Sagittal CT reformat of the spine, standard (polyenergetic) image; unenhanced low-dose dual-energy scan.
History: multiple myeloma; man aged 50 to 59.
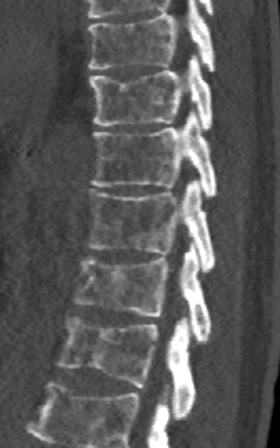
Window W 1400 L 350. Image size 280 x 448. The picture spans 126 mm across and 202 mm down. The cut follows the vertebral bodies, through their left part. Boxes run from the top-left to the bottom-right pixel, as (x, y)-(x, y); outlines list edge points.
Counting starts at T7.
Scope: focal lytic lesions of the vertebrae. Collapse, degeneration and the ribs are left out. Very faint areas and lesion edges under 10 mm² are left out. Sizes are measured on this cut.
The image shows T7 to L2.
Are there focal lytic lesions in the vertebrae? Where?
[{"label": "focal lytic lesion", "size": "partly visible", "location": "(98, 0)-(119, 10)"},
{"label": "focal lytic lesion", "size": "2.0 x 1.2 cm", "location": "outline (124, 34) (136, 36) (133, 41) (136, 49) (133, 52) (116, 53) (115, 55) (117, 58) (122, 58) (120, 62) (99, 61) (96, 56) (96, 45) (107, 45) (111, 42) (118, 48) (124, 49) (131, 44) (127, 40) (122, 40) (124, 38) (123, 36) (118, 37)"},
{"label": "focal lytic lesion", "size": "2.2 x 1.5 cm", "location": "seen as 2 separate areas, of which the first was measured, outline (109, 85) (116, 86) (117, 91) (122, 94) (131, 88) (142, 87) (144, 89) (144, 97) (142, 99) (146, 102) (146, 108) (144, 109) (139, 103) (139, 100) (134, 96) (122, 95) (114, 99) (107, 98) (106, 107) (113, 101) (118, 108) (122, 106) (125, 100) (130, 104) (126, 115) (116, 115) (107, 119) (105, 116) (106, 112) (103, 100) (109, 90) and (156, 82)-(174, 100)"},
{"label": "focal lytic lesion", "size": "3.2 x 1.9 cm", "location": "outline (142, 137) (158, 138) (157, 141) (161, 144) (156, 148) (170, 153) (147, 158) (159, 162) (153, 177) (151, 178) (150, 172) (145, 172) (141, 179) (130, 173) (129, 179) (107, 181) (105, 165) (114, 163) (120, 167) (123, 164) (129, 164) (130, 157) (121, 149) (130, 148) (133, 139)"},
{"label": "focal lytic lesion", "size": "2.4 x 1.3 cm", "location": "seen as 2 separate areas, of which the first was measured, outline (142, 202) (150, 203) (150, 206) (156, 210) (168, 210) (169, 214) (167, 219) (161, 223) (151, 223) (148, 226) (148, 231) (137, 229) (131, 235) (122, 235) (125, 219) (135, 221) (141, 218) and (101, 199)-(120, 226)"},
{"label": "focal lytic lesion", "size": "1.0 x 0.8 cm", "location": "seen as 3 separate areas, of which the first was measured, (126, 269)-(144, 287), (96, 268)-(110, 287) and (85, 289)-(97, 297)"},
{"label": "focal lytic lesion", "size": "0.6 x 0.2 cm", "location": "(69, 349)-(74, 361)"},
{"label": "focal lytic lesion", "size": "1.8 x 1.1 cm", "location": "seen as 2 separate areas, of which the first was measured, (109, 332)-(148, 358) and (75, 329)-(98, 345)"},
{"label": "focal lytic lesion", "size": "0.5 x 0.4 cm", "location": "(83, 353)-(91, 363)"},
{"label": "focal lytic lesion", "size": "1.0 x 0.5 cm", "location": "(118, 365)-(140, 375)"},
{"label": "focal lytic lesion", "size": "1.7 x 0.8 cm", "location": "seen as 2 separate areas, of which the first was measured, outline (59, 393) (67, 395) (72, 403) (68, 410) (62, 413) (61, 424) (56, 428) (49, 428) (48, 425) (52, 422) (52, 413) (56, 411) (54, 406) (58, 402) and outline (112, 405) (115, 406) (122, 416) (123, 429) (112, 429) (110, 433) (107, 431) (98, 431) (97, 429) (103, 429) (105, 427) (107, 410)"}]